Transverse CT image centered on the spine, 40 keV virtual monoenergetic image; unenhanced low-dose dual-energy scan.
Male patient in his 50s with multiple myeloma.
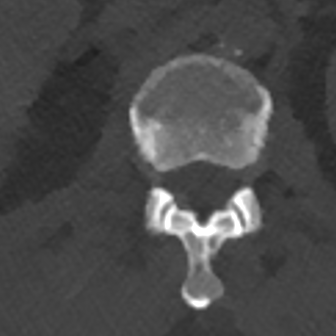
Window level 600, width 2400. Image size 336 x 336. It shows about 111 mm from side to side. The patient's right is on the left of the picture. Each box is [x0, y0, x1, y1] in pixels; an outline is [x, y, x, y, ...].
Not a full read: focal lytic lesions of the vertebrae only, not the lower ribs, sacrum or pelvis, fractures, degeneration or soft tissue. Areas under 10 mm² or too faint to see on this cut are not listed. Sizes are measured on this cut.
Lumbar spine.
The vertebra's cross-section is at [130, 55, 272, 231].
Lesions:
No lytic lesion was outlined on this cut.